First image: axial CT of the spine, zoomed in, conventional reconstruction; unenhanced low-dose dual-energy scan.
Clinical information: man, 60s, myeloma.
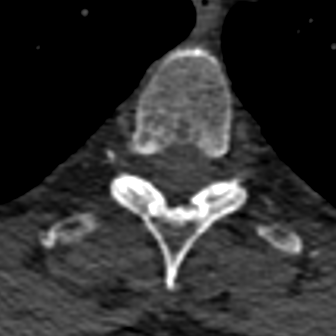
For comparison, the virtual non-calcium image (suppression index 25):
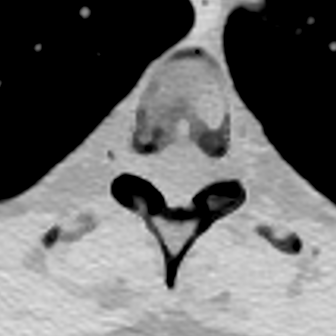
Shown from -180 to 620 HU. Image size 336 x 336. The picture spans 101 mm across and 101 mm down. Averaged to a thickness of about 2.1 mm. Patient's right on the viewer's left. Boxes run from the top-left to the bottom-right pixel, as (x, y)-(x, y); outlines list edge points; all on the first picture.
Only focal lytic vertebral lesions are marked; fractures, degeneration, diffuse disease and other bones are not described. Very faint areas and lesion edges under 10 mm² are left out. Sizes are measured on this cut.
Region: thoracic spine.
Vertebra: (111, 50)-(245, 288).
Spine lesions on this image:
No focal lytic lesion is marked on this image.